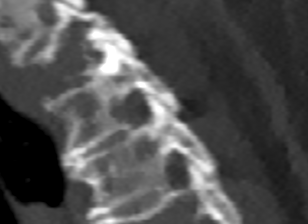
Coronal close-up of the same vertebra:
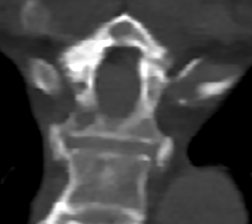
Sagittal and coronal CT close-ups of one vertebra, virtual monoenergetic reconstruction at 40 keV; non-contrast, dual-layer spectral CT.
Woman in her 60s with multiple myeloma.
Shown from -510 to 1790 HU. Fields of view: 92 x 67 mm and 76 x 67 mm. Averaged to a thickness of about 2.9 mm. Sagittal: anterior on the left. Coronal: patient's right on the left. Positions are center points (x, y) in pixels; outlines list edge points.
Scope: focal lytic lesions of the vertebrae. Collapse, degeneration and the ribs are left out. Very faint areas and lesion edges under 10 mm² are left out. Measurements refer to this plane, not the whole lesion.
The pictures show the thoracic spine.
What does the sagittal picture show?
- 17 x 11 mm focal lytic lesion, at center (67, 48).
- 15 x 9 mm focal lytic lesion, at center (82, 117).
- 6 x 4 mm focal lytic lesion, at center (118, 113).
- 8 x 6 mm focal lytic lesion, at center (146, 150).
- Partly shown focal lytic lesion, outline (176, 201) (189, 205) (185, 215) (186, 223) (135, 223) (151, 219).
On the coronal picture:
6 x 4 mm focal lytic lesion, at center (85, 119).
10 x 6 mm focal lytic lesion, at center (130, 180).
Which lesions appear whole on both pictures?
Sagittal center (118, 113) matches coronal center (85, 119); AP 6 mm, transverse 6 mm, craniocaudal 5 mm.